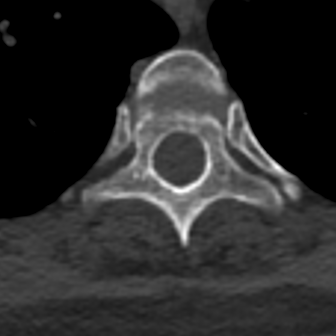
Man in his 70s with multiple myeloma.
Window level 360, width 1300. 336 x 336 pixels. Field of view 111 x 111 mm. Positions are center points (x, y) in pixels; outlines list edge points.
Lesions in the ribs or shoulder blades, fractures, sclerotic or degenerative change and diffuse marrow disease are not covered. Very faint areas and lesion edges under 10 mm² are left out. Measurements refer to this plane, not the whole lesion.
Axial CT slice, enlarged on the vertebra, conventional reconstruction; unenhanced low-dose dual-energy scan.
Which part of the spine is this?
The slice lies in the thoracic spine.
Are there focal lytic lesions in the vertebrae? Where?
No focal lytic lesion is marked on this image.